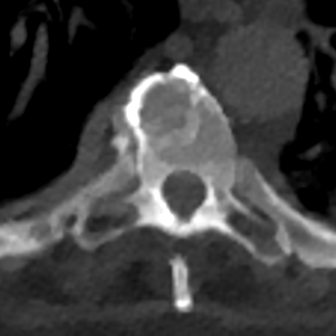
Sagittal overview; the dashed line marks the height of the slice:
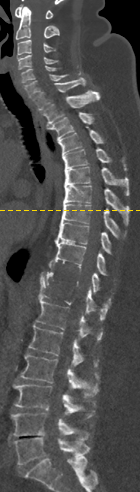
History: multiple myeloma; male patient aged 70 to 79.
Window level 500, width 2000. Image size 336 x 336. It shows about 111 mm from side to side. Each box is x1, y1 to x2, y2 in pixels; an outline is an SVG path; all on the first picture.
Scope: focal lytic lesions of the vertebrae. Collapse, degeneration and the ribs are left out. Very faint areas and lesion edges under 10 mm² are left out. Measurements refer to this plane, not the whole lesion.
First image: transverse CT image centered on the spine, virtual monoenergetic reconstruction at 40 keV; low-dose technique without contrast.
Levels in the slice: T6 and T7.
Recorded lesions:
No lytic lesion is recorded on this cut.